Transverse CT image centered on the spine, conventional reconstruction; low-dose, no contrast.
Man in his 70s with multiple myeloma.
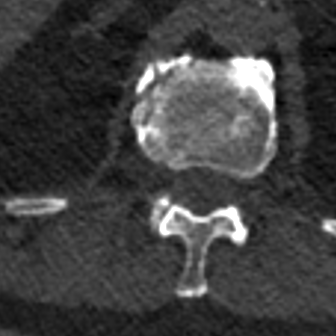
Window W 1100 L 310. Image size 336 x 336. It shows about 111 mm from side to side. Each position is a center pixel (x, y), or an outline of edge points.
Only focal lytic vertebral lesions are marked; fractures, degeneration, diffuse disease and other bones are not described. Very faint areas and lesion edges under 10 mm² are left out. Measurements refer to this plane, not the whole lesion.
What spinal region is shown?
The slice lies in the thoracic and lumbar spine.
The slice cuts parts of T12 and L1.
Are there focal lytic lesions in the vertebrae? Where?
No lytic lesion is recorded on this cut.